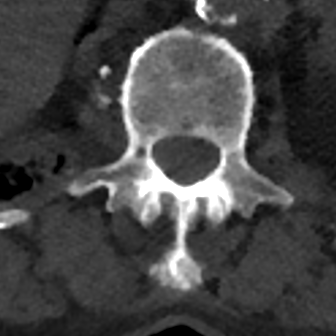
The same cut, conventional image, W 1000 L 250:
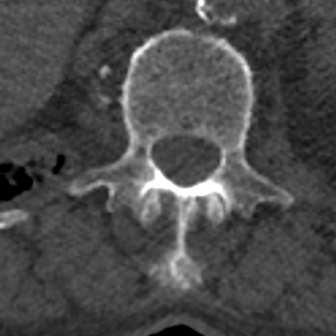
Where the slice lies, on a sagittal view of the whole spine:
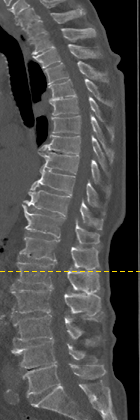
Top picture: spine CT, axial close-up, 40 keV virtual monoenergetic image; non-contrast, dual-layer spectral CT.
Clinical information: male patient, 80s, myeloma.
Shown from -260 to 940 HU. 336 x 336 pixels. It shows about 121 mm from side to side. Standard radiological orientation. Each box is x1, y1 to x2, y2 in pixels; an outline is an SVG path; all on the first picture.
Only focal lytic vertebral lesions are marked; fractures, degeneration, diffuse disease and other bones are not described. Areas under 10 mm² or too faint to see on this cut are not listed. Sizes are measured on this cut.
Levels in the slice: T12 and L1.
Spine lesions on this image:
No focal lytic lesion is marked on this image.